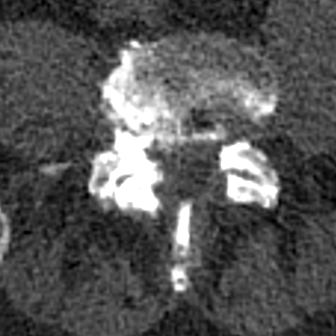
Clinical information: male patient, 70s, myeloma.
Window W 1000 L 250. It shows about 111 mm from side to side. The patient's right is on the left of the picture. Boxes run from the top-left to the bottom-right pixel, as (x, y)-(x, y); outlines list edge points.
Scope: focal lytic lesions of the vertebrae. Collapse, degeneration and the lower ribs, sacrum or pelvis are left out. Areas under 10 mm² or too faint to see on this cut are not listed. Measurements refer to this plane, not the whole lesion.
Spine CT, axial close-up, conventional image; non-contrast, dual-layer spectral CT.
Lumbar spine.
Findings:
No lytic lesion was outlined on this cut.